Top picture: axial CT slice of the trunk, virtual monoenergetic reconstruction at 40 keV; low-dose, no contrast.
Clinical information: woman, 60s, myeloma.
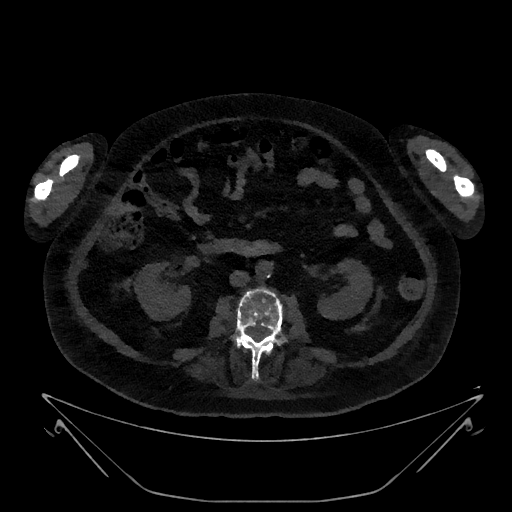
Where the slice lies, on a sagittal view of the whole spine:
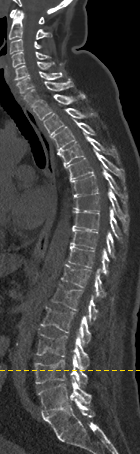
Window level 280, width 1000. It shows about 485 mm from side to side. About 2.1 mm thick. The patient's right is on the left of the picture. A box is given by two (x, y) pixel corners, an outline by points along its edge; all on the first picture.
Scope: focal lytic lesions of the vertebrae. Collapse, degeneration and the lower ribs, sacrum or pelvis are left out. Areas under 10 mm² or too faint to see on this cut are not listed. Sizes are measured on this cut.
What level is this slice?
The slice passes through L3.
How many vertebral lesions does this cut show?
Two lytic lesions.
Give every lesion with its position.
2.7 x 1.4 cm lytic lesion, at (251, 293)-(275, 312).
1.5 x 0.8 cm lytic lesion, at (256, 316)-(270, 324).